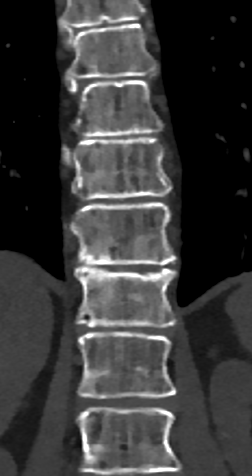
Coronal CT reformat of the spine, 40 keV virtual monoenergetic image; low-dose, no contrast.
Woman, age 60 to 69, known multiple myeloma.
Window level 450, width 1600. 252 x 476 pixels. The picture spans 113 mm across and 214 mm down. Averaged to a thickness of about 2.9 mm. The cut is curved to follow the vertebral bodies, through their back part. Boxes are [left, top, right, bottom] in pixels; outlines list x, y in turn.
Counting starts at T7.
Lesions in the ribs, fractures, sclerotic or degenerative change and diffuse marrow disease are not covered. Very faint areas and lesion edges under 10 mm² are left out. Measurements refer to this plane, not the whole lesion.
Levels shown: T7 to L2.
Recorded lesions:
9 by 4 mm focal lytic lesion, at [79, 112, 88, 130]. Focal lytic lesion, 10 by 6 mm, at [80, 152, 94, 172]. 16 by 12 mm focal lytic lesion, seen as 2 separate areas, of which the first was measured, [127, 144, 156, 170] and [130, 176, 139, 190]. Focal lytic lesion, 8 by 6 mm, at [143, 212, 155, 226]. Focal lytic lesion, 6 by 2 mm, at [89, 347, 94, 358]. 16 by 6 mm focal lytic lesion, at [89, 412, 103, 445].
Summary: six focal lytic lesions.